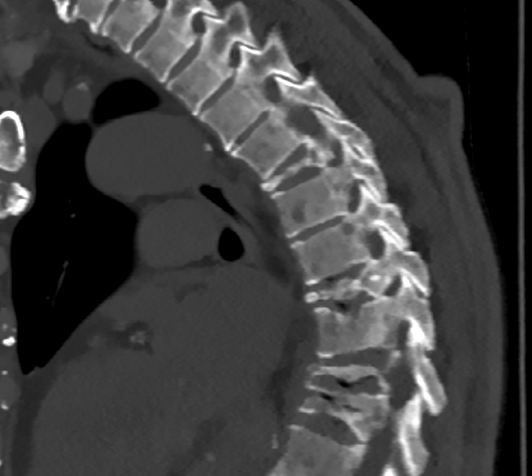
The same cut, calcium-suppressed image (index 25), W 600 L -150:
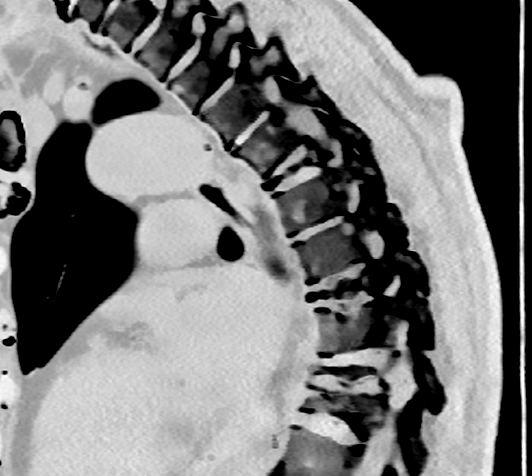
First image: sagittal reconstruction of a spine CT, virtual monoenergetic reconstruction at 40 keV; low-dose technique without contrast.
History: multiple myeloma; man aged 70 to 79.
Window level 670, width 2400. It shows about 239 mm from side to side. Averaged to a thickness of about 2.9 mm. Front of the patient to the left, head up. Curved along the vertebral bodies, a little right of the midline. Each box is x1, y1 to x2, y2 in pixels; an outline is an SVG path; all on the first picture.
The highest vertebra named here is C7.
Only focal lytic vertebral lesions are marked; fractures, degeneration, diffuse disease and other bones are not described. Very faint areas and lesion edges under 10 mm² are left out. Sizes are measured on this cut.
The image shows C7 to L1.
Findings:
Osteolytic lesion, 9 by 4 mm, at x1=251 y1=143 x2=265 y2=161. 8 by 5 mm osteolytic lesion, at x1=292 y1=207 x2=303 y2=222. 6 by 5 mm osteolytic lesion, at x1=342 y1=224 x2=352 y2=234. Osteolytic lesion, 11 by 5 mm, at x1=293 y1=451 x2=313 y2=467.
Total: four osteolytic lesions. Largest: 11 by 5 mm.